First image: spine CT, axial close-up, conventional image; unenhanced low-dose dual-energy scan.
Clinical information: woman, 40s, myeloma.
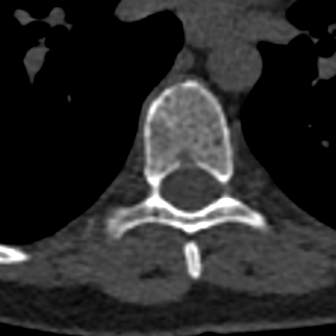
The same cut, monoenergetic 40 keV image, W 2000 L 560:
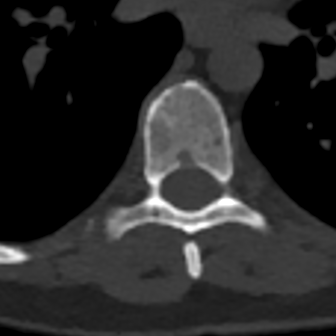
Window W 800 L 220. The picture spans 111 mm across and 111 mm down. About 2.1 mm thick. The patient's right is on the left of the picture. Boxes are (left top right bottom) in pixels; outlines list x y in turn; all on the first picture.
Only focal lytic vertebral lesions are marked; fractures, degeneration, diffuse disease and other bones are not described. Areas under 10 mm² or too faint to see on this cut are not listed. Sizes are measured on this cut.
Region: thoracic spine.
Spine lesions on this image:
Lytic lesion, 6 mm, at (177 151 192 165).
Summary: one lytic lesion.